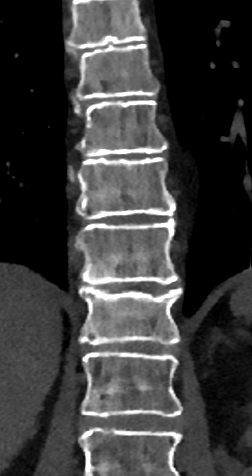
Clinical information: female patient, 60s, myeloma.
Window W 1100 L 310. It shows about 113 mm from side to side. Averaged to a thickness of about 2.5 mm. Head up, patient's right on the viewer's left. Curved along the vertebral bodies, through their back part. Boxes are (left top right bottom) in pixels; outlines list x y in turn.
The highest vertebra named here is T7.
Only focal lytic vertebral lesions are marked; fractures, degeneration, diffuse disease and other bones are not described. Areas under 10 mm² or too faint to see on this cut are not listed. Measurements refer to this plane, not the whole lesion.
Coronal reconstruction of a spine CT, virtual monoenergetic reconstruction at 40 keV; low-dose, no contrast.
Vertebrae in view: T7 to L2.
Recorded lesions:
- Osteolytic lesion, 0.5 x 0.4 cm, at (89 109 99 117).
- Osteolytic lesion, 0.9 x 0.3 cm, at (93 361 101 380).